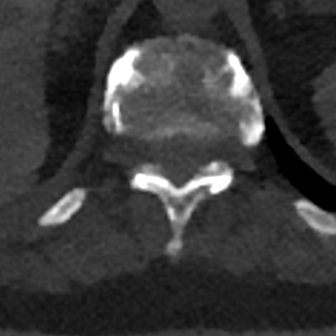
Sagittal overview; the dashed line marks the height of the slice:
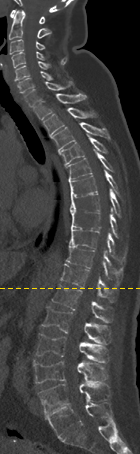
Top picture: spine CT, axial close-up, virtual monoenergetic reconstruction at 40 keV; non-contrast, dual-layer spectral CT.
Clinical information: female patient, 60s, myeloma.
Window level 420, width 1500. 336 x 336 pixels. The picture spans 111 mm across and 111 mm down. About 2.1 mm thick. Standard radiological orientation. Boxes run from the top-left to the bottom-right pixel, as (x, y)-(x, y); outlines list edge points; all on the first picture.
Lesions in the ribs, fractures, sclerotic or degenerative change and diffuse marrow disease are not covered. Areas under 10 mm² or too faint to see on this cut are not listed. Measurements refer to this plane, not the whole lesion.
The slice cuts parts of T11 and T12.
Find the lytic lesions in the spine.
No lytic lesion is recorded on this cut.